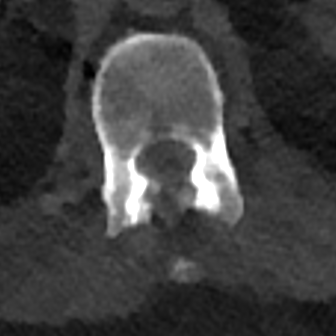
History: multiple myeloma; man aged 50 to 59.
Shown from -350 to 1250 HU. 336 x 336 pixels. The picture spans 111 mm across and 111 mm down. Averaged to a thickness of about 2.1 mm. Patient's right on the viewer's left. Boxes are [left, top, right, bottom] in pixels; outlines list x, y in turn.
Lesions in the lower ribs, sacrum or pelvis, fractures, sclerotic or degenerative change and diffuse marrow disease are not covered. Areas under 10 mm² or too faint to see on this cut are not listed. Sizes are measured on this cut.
Transverse CT image centered on the spine, monoenergetic 40 keV image; low-dose, no contrast.
The slice lies in the thoracic and lumbar spine.
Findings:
No lytic lesion is recorded on this cut.